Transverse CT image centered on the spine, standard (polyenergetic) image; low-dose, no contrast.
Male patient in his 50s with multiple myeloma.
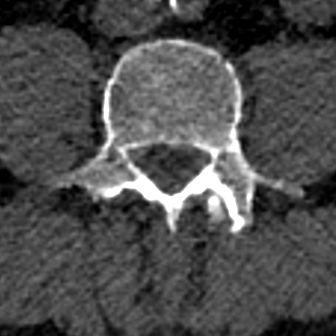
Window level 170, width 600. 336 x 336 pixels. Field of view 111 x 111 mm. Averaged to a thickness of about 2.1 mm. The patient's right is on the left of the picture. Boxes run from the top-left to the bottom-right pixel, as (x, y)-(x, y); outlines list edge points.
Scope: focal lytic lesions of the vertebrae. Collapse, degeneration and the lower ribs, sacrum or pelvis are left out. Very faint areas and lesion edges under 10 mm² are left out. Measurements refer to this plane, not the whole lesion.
Region: lumbar spine.
Level: L4.
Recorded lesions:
8 by 4 mm lytic lesion, at (111, 87)-(122, 110).
Total: one lytic lesion.